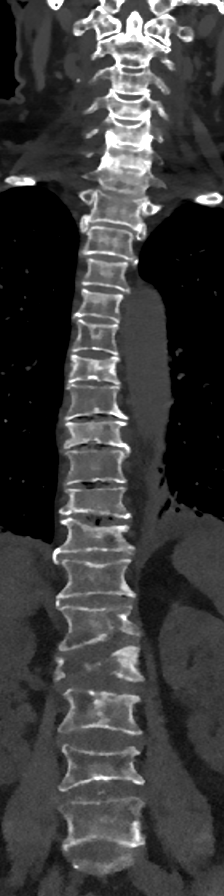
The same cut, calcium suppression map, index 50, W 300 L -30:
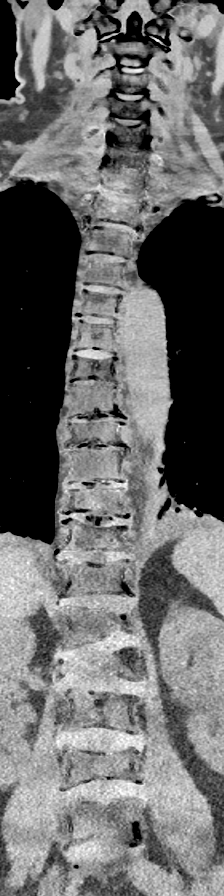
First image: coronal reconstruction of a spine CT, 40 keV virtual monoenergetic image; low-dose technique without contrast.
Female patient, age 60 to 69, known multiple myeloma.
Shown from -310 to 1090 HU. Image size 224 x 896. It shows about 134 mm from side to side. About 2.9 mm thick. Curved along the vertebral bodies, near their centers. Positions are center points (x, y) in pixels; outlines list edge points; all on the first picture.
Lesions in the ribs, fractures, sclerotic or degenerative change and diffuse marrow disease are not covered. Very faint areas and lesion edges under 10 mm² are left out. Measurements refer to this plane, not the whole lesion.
Vertebrae in view: C1 to L5.
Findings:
Osteolytic lesion, 15 x 5 mm, at center (129, 46). 8 x 3 mm osteolytic lesion, at center (131, 63). Osteolytic lesion, 6 x 5 mm, at center (144, 104). Osteolytic lesion, 6 x 5 mm, at center (92, 245). 9 x 5 mm osteolytic lesion, at center (116, 275). Osteolytic lesion, 10 x 5 mm, seen as 2 separate areas, of which the first was measured, center (110, 308) and center (88, 307). Osteolytic lesion, 10 x 5 mm, at center (86, 334). Osteolytic lesion, 7 x 5 mm, at center (80, 371). Osteolytic lesion, 16 x 12 mm, at center (106, 466). Osteolytic lesion, 9 x 7 mm, at center (110, 541). Osteolytic lesion, 15 x 11 mm, at center (82, 702). 9 x 5 mm osteolytic lesion, at center (126, 815).
Summary: twelve osteolytic lesions.